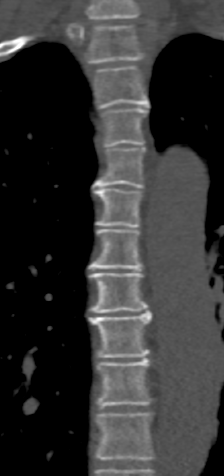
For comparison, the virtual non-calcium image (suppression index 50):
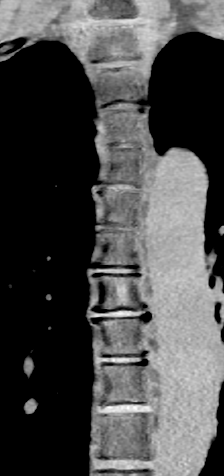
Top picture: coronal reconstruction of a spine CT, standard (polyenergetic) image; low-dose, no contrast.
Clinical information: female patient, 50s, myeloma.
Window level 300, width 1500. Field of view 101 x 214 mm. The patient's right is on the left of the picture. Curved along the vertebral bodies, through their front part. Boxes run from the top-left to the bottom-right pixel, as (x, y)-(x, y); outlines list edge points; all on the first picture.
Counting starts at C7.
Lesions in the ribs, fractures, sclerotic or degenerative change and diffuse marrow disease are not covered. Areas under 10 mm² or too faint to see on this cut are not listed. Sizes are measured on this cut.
The image shows C7 to T11.
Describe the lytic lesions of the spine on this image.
6 x 4 mm focal lytic lesion, at (111, 45)-(120, 54).
6 x 2 mm focal lytic lesion, at (117, 240)-(122, 253).
10 x 4 mm focal lytic lesion, at (117, 281)-(126, 301).